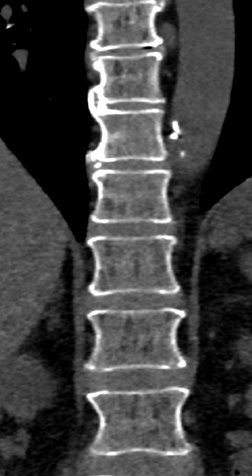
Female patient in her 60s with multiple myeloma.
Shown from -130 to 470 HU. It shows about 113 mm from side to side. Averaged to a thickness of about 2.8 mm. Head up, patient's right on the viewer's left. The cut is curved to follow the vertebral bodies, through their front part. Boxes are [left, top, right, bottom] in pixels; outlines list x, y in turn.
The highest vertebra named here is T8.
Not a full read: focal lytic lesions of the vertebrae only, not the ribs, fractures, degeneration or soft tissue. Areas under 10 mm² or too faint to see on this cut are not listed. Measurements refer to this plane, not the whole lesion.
Coronal CT reformat of the spine, conventional image; non-contrast, dual-layer spectral CT.
Vertebrae in view: T8 to L2.
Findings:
| Label | Size on this cut | Position |
|---|---|---|
| lytic lesion | 9 mm | [113, 12, 128, 28] |
| lytic lesion | 7 mm | [113, 61, 122, 75] |
| lytic lesion | 6 mm | [102, 199, 112, 209] |
| lytic lesion | 11 mm | [153, 398, 169, 417] |